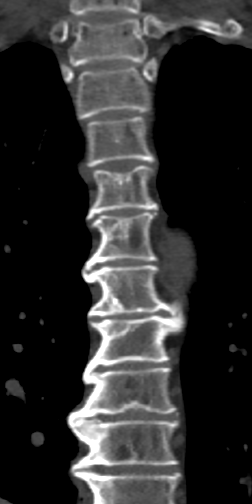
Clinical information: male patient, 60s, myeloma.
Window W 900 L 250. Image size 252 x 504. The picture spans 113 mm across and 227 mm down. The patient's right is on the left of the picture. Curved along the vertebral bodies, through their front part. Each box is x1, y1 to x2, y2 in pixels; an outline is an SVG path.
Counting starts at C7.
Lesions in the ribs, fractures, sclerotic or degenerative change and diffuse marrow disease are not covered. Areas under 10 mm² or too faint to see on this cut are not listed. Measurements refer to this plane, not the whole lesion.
Coronal reconstruction of a spine CT, 80 keV virtual monoenergetic image; non-contrast, dual-layer spectral CT.
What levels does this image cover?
The image shows C7 to T10.
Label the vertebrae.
C7: x1=70 y1=0 x2=140 y2=14
T1: x1=69 y1=19 x2=147 y2=65
T2: x1=76 y1=68 x2=150 y2=117
T3: x1=87 y1=118 x2=151 y2=165
T4: x1=89 y1=166 x2=156 y2=214
T5: x1=85 y1=214 x2=156 y2=269
T6: x1=84 y1=265 x2=179 y2=315
T7: x1=85 y1=316 x2=182 y2=375
T8: x1=68 y1=368 x2=173 y2=421
T9: x1=70 y1=421 x2=177 y2=467
T10: x1=75 y1=471 x2=180 y2=503
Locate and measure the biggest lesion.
1.6 x 1.2 cm osteolytic lesion, outline M133 429H138L141 434V441L136 447L143 451V457L130 456L124 459H118V449L120 446L125 445L130 450L135 448L133 445L135 439Z.
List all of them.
- 0.5 x 0.3 cm osteolytic lesion, at x1=82 y1=27 x2=88 y2=37.
- 0.8 x 0.4 cm osteolytic lesion, at x1=131 y1=232 x2=140 y2=248.
- 0.9 x 0.4 cm osteolytic lesion, in 2 parts (size of the first), x1=129 y1=392 x2=149 y2=403 and x1=124 y1=376 x2=138 y2=389.
- 1.6 x 1.2 cm osteolytic lesion, outline M133 429H138L141 434V441L136 447L143 451V457L130 456L124 459H118V449L120 446L125 445L130 450L135 448L133 445L135 439Z.